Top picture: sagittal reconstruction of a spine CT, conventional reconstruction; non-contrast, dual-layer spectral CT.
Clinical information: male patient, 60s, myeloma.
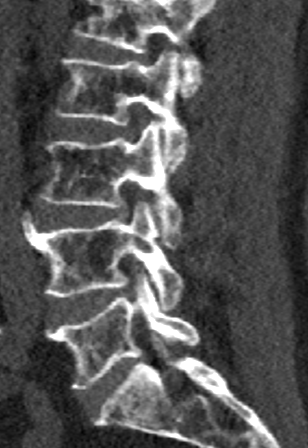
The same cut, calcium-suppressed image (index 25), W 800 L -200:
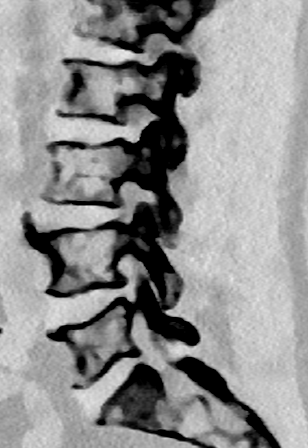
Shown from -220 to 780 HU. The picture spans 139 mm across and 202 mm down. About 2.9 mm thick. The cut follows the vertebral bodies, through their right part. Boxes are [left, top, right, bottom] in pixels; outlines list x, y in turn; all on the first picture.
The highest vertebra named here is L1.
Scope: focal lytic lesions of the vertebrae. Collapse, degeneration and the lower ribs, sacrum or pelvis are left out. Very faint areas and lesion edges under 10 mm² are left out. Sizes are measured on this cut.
The image shows L1 to L5.
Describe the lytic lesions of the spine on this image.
[{"label": "lytic lesion", "size": "15 mm", "location": "outline [124, 6, 126, 7, 127, 12, 138, 19, 134, 23, 134, 36, 131, 39, 127, 38, 127, 32, 124, 29, 122, 29, 121, 32, 109, 31, 109, 24, 114, 22, 120, 14, 125, 11, 123, 8]"},
{"label": "lytic lesion", "size": "25 mm", "location": "outline [112, 74, 115, 75, 115, 82, 118, 85, 122, 83, 122, 76, 125, 74, 127, 77, 132, 78, 141, 88, 133, 93, 125, 93, 121, 89, 114, 91, 113, 111, 111, 113, 100, 112, 98, 105, 90, 105, 92, 100, 90, 90, 97, 89, 103, 77]"},
{"label": "lytic lesion", "size": "31 mm", "location": "in 2 parts (size of the first), outline [60, 148, 69, 152, 76, 149, 106, 148, 108, 150, 106, 156, 118, 149, 121, 156, 117, 155, 115, 162, 109, 166, 111, 174, 100, 178, 103, 185, 91, 195, 86, 195, 81, 186, 74, 185, 81, 178, 89, 176, 79, 172, 78, 168, 74, 170, 71, 178, 60, 184, 62, 163, 57, 157] and [55, 187, 67, 198]"},
{"label": "lytic lesion", "size": "28 mm", "location": "outline [105, 230, 113, 233, 113, 243, 109, 246, 111, 259, 104, 266, 104, 272, 112, 274, 112, 277, 109, 280, 98, 279, 89, 266, 82, 271, 91, 278, 81, 276, 78, 265, 66, 264, 59, 249, 62, 240, 64, 238, 69, 240, 74, 234, 83, 234, 85, 239, 89, 240]"},
{"label": "lytic lesion", "size": "11 mm", "location": "[107, 322, 119, 344]"}]